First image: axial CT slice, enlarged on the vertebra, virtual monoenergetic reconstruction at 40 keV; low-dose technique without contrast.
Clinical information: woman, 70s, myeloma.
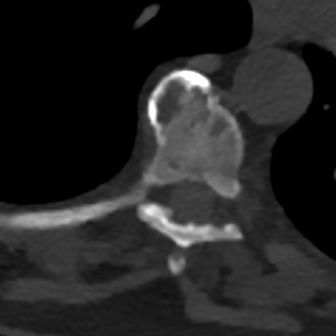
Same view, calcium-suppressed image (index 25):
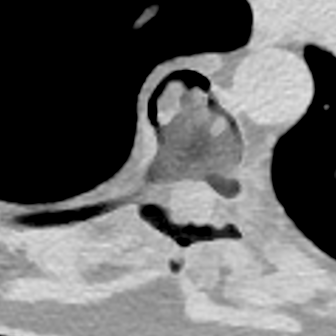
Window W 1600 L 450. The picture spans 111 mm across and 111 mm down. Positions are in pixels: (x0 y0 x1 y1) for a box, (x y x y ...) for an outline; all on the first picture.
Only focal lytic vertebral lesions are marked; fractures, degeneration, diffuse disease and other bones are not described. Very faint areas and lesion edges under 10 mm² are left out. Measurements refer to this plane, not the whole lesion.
Region: thoracic spine.
The vertebra's cross-section is at (138 71 244 246).
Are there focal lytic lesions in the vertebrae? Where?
14 x 7 mm lytic lesion, in 2 parts (size of the first), (157 82 183 124) and (194 88 209 118). 6 x 4 mm lytic lesion, at (211 119 226 135).
Summary: two lytic lesions. Largest: 14 x 7 mm.